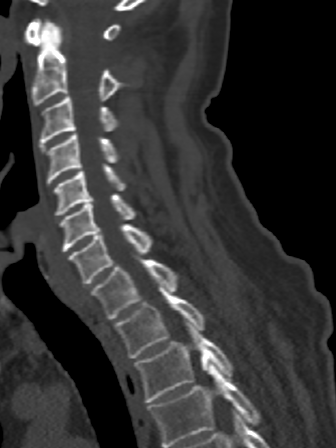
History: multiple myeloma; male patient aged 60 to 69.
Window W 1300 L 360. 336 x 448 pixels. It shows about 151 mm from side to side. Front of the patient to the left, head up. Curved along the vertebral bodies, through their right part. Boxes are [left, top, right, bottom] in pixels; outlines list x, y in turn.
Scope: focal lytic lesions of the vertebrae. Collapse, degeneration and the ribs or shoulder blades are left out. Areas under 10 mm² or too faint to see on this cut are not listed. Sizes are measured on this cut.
Spine CT, sagittal reformat, conventional reconstruction; low-dose technique without contrast.
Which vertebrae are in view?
Vertebrae in view: C1 to T5.
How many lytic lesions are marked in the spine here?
No lytic lesion is recorded on this cut.